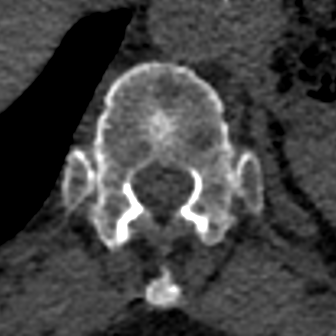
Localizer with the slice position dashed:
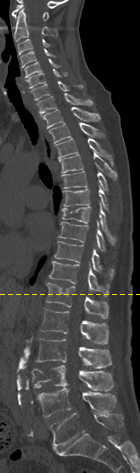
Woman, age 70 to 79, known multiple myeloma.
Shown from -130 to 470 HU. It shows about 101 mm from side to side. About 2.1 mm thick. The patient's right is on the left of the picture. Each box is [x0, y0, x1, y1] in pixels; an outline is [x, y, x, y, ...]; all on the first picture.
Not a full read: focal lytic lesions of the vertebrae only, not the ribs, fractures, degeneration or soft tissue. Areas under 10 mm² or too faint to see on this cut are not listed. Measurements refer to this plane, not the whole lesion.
First image: axial CT slice, enlarged on the vertebra, conventional image; unenhanced low-dose dual-energy scan.
Levels in the slice: T11 and T12.
T12 lies at [88, 63, 233, 247].
Lesions:
- 8 by 7 mm focal lytic lesion, outline [160, 78, 167, 82, 170, 78, 178, 88, 178, 93, 168, 100, 163, 95, 154, 98, 153, 94, 161, 92, 163, 88].
- 10 by 6 mm focal lytic lesion, at [186, 129, 217, 150].